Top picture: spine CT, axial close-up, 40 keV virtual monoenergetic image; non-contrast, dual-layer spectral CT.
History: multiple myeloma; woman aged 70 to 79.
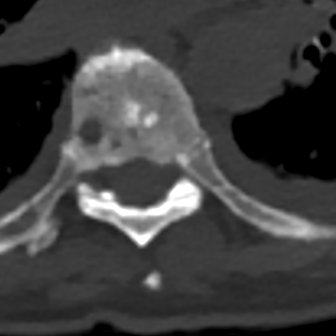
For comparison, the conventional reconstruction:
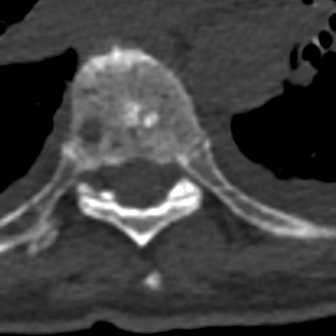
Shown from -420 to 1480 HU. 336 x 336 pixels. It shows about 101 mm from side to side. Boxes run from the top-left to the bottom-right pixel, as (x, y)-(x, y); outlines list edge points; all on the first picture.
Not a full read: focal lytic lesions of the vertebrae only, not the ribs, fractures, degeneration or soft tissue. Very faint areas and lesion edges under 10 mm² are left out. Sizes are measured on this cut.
Region: thoracic spine.
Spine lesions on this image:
[{"label": "focal lytic lesion", "size": "7 mm", "location": "(79, 121)-(101, 143)"}]